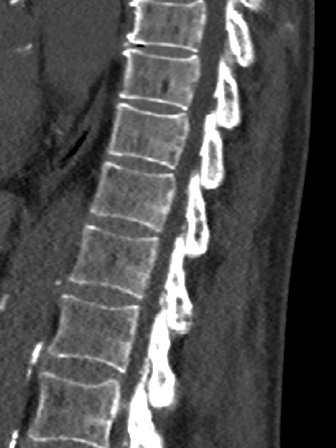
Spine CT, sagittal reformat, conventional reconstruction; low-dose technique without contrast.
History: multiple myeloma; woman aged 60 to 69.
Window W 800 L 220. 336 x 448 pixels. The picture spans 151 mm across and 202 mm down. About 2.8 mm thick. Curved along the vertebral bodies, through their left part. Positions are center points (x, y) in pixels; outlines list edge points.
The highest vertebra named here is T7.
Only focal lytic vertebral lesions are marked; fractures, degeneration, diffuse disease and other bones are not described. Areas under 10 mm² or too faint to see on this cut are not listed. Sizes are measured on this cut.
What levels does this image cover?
Levels shown: T7 to L2.
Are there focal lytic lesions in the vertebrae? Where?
- Osteolytic lesion, 6 by 2 mm, at center (164, 85).
- Osteolytic lesion, 8 by 4 mm, at center (59, 398).